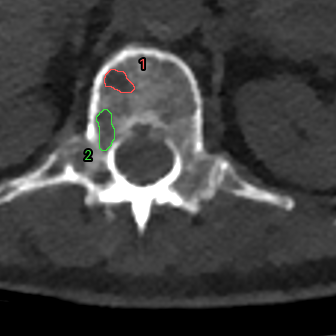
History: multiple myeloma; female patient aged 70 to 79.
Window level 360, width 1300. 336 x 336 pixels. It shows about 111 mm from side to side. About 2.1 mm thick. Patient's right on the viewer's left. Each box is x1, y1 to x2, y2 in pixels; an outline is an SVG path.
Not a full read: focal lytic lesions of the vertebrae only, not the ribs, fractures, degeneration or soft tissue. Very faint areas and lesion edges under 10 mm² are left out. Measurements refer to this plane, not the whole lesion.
Axial CT slice, enlarged on the vertebra, monoenergetic 40 keV image; low-dose technique without contrast.
The slice lies in the thoracic spine.
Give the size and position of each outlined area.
1. 1.0 x 0.6 cm osteolytic lesion, at x1=105 y1=70 x2=133 y2=91.
2. Osteolytic lesion, 1.3 x 0.5 cm, at x1=97 y1=110 x2=113 y2=149.